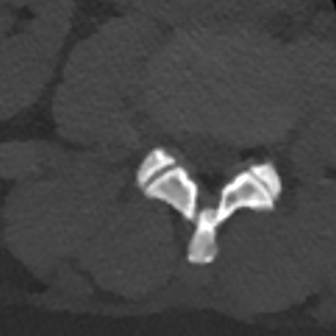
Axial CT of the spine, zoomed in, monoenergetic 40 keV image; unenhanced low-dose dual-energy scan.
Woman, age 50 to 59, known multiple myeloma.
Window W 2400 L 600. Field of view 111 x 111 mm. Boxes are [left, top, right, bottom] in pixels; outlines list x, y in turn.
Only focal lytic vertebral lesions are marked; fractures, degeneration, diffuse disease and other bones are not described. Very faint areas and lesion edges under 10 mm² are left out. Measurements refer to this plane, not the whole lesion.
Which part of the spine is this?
The slice lies in the lumbar spine.
Levels in the slice: L3 and L4.
The vertebra's cross-section is at [147, 168, 269, 261].
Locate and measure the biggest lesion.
No lytic lesion was outlined on this cut.